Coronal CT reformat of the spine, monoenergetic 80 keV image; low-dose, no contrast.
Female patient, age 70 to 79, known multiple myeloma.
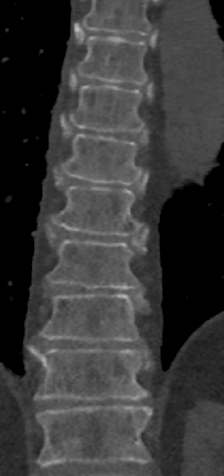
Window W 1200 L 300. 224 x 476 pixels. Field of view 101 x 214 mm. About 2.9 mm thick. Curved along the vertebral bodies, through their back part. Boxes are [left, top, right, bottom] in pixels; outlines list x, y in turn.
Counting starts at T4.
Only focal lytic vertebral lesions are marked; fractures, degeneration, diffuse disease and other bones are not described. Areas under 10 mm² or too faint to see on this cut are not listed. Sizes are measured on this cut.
Levels shown: T4 to T12.
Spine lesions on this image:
Partly visible focal osteolytic lesion, at [96, 0, 102, 10]. 0.6 x 0.5 cm focal osteolytic lesion, at [85, 93, 95, 105]. Focal osteolytic lesion, 0.6 x 0.3 cm, at [112, 201, 119, 213]. Focal osteolytic lesion, 0.5 x 0.3 cm, at [124, 223, 133, 230]. Focal osteolytic lesion, 0.6 x 0.4 cm, at [64, 246, 77, 254].
Total: five focal osteolytic lesions.